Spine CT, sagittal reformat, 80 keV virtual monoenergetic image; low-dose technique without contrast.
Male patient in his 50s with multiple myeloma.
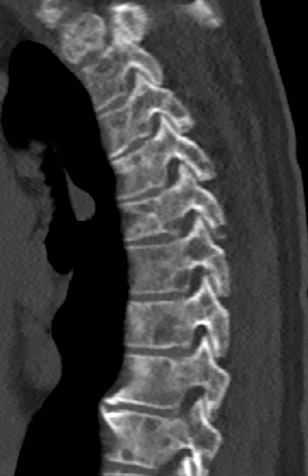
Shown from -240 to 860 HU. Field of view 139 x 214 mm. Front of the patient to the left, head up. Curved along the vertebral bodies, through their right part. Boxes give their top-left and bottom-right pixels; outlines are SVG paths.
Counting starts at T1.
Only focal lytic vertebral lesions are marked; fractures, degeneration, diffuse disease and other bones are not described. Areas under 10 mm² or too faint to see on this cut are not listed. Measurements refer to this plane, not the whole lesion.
Levels shown: T1 to T11.
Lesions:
| Finding | Size | Location |
|---|---|---|
| lytic lesion | 16 mm | outline M113 51H123L127 54L126 61L115 62L120 67L118 71L115 74L113 68H110L107 71H96L100 60H111L113 58L111 55Z |
| lytic lesion | 5 mm | x1=113 y1=120 x2=123 y2=127 |
| lytic lesion | 8 mm | x1=134 y1=172 x2=145 y2=187 |
| lytic lesion | 6 mm | x1=139 y1=204 x2=151 y2=211 |
| lytic lesion | 9 mm | x1=165 y1=220 x2=183 y2=229 |
| lytic lesion | 10 mm | seen as 2 separate areas, of which the first was measured, x1=170 y1=271 x2=190 y2=288 and x1=158 y1=271 x2=168 y2=282 |
| lytic lesion | 14 mm | x1=154 y1=314 x2=176 y2=342 |
| lytic lesion | 9 mm | x1=158 y1=387 x2=177 y2=404 |
| lytic lesion | 5 mm | x1=124 y1=451 x2=131 y2=459 |
| lytic lesion | 6 mm | x1=145 y1=419 x2=157 y2=429 |